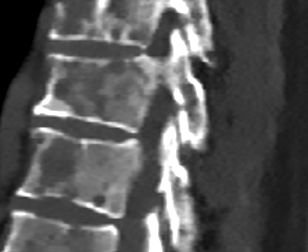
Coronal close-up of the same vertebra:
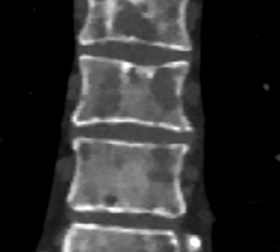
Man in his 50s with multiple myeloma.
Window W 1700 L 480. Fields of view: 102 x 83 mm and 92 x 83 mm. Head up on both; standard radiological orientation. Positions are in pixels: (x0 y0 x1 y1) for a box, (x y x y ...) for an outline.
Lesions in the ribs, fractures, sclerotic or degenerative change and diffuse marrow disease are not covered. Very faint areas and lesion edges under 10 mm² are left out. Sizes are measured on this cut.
Sagittal and coronal CT close-ups of one vertebra, monoenergetic 40 keV image; unenhanced low-dose dual-energy scan.
The pictures show the thoracic spine.
The pictures are centered on T9. Also in view: T8, T10 and T11.
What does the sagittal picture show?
Partly shown osteolytic lesion, in 2 parts, (58 0 92 34) and (108 0 127 17).
25 mm osteolytic lesion, outline (70 62 79 62 83 70 124 66 123 72 107 73 104 76 103 86 97 90 106 98 103 115 94 112 96 105 82 93 90 87 82 81 74 83 69 88 69 93 83 105 82 113 78 113 70 103 55 96 56 83 71 71 64 66).
21 mm osteolytic lesion, at (37 138 80 192).
4 mm osteolytic lesion, at (93 195 104 205).
Partly shown osteolytic lesion, at (61 229 93 251).
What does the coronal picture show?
Partly shown osteolytic lesion, in 2 parts, (115 0 158 41) and (94 19 103 37).
4 mm osteolytic lesion, at (168 5 176 17).
15 mm osteolytic lesion, in 2 parts (size of the first), (148 67 179 111) and (92 69 120 115).
5 mm osteolytic lesion, at (80 144 87 158).
5 mm osteolytic lesion, at (103 195 117 205).
12 mm osteolytic lesion, at (148 149 172 181).
Partly shown osteolytic lesion, at (157 237 173 251).
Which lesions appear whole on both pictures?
Sagittal (93 195 104 205) matches coronal (103 195 117 205); AP 4 mm, transverse 5 mm, craniocaudal 3 mm.